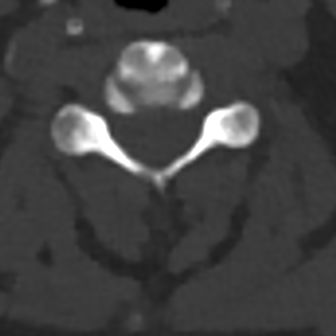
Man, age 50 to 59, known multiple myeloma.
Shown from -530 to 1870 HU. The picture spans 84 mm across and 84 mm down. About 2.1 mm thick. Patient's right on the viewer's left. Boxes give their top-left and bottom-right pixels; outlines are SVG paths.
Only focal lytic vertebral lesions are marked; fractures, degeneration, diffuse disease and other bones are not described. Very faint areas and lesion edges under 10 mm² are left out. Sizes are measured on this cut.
Transverse CT image centered on the spine, virtual monoenergetic reconstruction at 40 keV; low-dose technique without contrast.
Cervical spine.
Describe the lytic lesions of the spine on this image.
No lytic lesion is recorded on this cut.